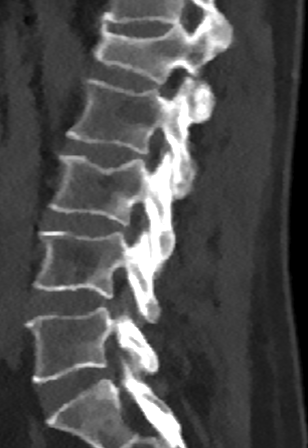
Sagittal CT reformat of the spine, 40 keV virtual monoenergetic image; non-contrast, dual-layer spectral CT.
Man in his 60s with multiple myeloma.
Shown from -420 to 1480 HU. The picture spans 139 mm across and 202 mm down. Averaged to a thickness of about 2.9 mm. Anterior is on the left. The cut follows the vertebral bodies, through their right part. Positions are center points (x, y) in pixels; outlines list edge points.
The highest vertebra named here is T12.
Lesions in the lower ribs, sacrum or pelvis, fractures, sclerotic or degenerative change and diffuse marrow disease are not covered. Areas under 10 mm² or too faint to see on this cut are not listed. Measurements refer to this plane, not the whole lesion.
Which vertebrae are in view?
Vertebrae in view: T12 to L5.
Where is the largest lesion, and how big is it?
Osteolytic lesion, 1.8 x 1.0 cm, at center (134, 113).
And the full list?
Osteolytic lesion, 1.8 x 1.0 cm, at center (134, 113).
Osteolytic lesion, 1.1 x 0.9 cm, at center (109, 187).
Osteolytic lesion, 0.8 x 0.4 cm, at center (81, 258).